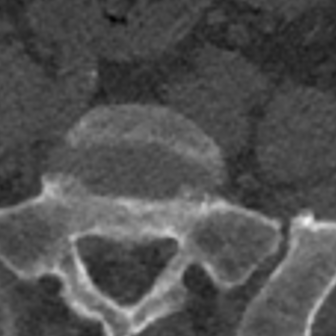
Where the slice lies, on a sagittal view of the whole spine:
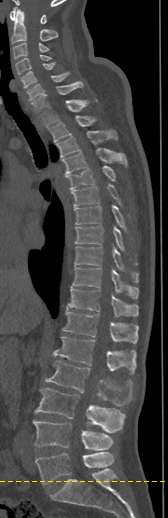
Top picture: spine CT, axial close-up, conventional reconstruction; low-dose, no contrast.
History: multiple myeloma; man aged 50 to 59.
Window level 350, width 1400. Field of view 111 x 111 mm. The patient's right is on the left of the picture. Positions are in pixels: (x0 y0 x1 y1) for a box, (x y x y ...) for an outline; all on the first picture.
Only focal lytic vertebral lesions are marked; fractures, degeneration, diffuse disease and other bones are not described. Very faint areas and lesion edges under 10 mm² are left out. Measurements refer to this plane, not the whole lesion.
Level: L5.
Lesions:
No focal lytic lesion is marked on this image.